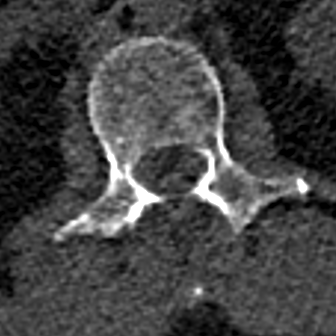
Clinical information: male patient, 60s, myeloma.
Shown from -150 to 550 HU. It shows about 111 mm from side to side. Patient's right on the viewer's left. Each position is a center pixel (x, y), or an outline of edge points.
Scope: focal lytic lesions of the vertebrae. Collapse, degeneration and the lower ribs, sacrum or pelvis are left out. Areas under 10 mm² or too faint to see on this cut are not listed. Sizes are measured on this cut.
Axial CT of the spine, zoomed in, standard (polyenergetic) image; unenhanced low-dose dual-energy scan.
The slice lies in the lumbar spine.
Level: L1.
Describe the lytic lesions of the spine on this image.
- 14 by 6 mm focal lytic lesion, outline (202, 77) (204, 77) (202, 82) (204, 91) (216, 97) (216, 115) (214, 116) (209, 115) (204, 107) (204, 101) (197, 97) (197, 90) (191, 85) (191, 82); attenuation near 10 HU.